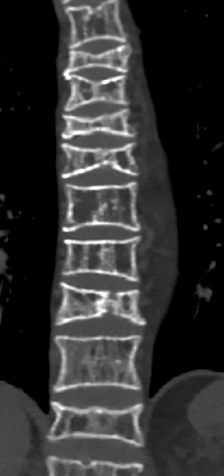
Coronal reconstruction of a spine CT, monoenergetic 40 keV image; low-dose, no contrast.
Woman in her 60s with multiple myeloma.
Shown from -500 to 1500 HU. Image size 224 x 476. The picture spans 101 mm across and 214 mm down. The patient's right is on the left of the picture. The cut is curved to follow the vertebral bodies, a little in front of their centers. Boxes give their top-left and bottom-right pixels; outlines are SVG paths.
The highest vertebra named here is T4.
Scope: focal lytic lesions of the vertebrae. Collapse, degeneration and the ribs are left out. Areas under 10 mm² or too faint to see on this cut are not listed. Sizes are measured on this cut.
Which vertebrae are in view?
The image shows T4 to L2.
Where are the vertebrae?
T4: x1=65 y1=0 x2=126 y2=46; T5: x1=65 y1=46 x2=131 y2=74; T6: x1=65 y1=75 x2=126 y2=110; T7: x1=62 y1=110 x2=135 y2=137; T8: x1=62 y1=144 x2=137 y2=176; T9: x1=62 y1=183 x2=139 y2=230; T10: x1=62 y1=237 x2=139 y2=280; T11: x1=56 y1=284 x2=144 y2=324; T12: x1=54 y1=336 x2=141 y2=390; L1: x1=47 y1=402 x2=144 y2=445; L2: x1=47 y1=458 x2=142 y2=475
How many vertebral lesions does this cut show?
Ten lytic lesions.
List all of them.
- 23 x 14 mm lytic lesion, outline M111 4H113V19L115 20L118 32L117 33L111 27L107 26L105 28V33L98 34L91 29L89 34L88 29L85 27L83 29V38H80L72 13H81L80 17L86 21L90 19L91 14H95L97 17H102L107 20L108 7Z.
- 7 x 4 mm lytic lesion, in 2 parts (size of the first), x1=102 y1=83 x2=116 y2=91 and x1=80 y1=82 x2=90 y2=88.
- 6 x 5 mm lytic lesion, at x1=84 y1=152 x2=96 y2=163.
- 8 x 5 mm lytic lesion, at x1=116 y1=152 x2=128 y2=168.
- 29 x 15 mm lytic lesion, outline M103 190H110L114 193L119 190L129 191L131 195L129 198L130 221L108 219L106 217L108 203L104 201L98 204L87 221L76 223L73 218V207L78 200L73 196V193L75 191H95L98 198Z.
- 14 x 8 mm lytic lesion, in 3 parts (size of the first), x1=112 y1=244 x2=130 y2=272, x1=88 y1=246 x2=100 y2=268 and x1=71 y1=245 x2=83 y2=267.
- 12 x 5 mm lytic lesion, in 2 parts (size of the first), x1=70 y1=291 x2=96 y2=302 and x1=123 y1=296 x2=129 y2=308.
- 16 x 7 mm lytic lesion, in 3 parts (size of the first), x1=73 y1=347 x2=87 y2=381, x1=118 y1=341 x2=131 y2=358 and x1=97 y1=362 x2=111 y2=378.
- 11 x 8 mm lytic lesion, in 3 parts (size of the first), x1=115 y1=414 x2=133 y2=438, x1=70 y1=416 x2=86 y2=430 and x1=54 y1=422 x2=64 y2=434.
- Partly shown lytic lesion, in 3 parts, x1=56 y1=464 x2=78 y2=475, x1=117 y1=469 x2=133 y2=475 and x1=86 y1=469 x2=96 y2=475.